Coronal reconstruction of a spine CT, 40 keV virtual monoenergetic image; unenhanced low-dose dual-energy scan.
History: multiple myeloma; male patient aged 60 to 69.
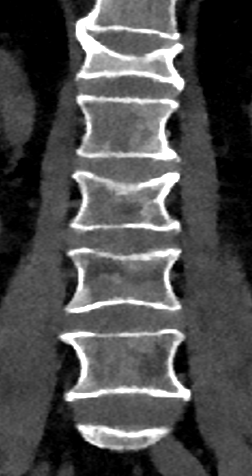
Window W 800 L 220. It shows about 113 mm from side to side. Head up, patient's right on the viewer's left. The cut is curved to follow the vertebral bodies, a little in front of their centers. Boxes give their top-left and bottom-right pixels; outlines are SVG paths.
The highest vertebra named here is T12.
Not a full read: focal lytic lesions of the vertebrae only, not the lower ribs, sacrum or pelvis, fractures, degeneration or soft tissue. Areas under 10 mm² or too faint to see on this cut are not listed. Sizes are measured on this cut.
Levels shown: T12 to L5.
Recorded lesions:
| Label | Size on this cut | Position |
|---|---|---|
| focal lytic lesion | 10 mm | x1=120 y1=202 x2=141 y2=214 |